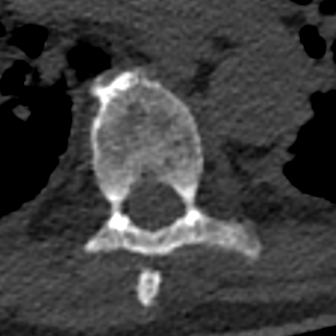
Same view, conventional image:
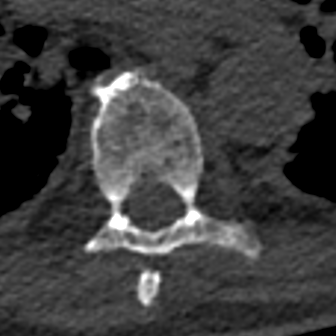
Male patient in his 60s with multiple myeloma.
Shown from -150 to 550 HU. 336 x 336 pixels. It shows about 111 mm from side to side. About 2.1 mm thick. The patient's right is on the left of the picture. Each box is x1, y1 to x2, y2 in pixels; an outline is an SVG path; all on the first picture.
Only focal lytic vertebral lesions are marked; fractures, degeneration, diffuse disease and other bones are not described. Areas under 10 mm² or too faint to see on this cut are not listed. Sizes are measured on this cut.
Top picture: transverse CT image centered on the spine, monoenergetic 80 keV image; low-dose technique without contrast.
Thoracic spine.
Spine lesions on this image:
- Lytic lesion, 13 by 7 mm, at x1=118 y1=102 x2=145 y2=136.
- Lytic lesion, 6 by 4 mm, at x1=153 y1=117 x2=170 y2=131.